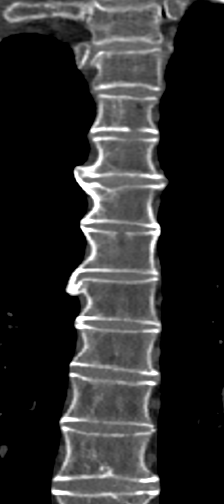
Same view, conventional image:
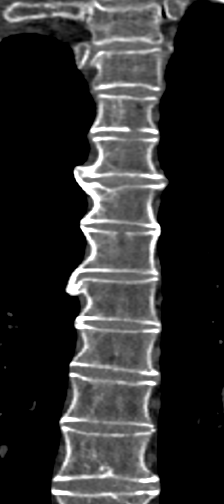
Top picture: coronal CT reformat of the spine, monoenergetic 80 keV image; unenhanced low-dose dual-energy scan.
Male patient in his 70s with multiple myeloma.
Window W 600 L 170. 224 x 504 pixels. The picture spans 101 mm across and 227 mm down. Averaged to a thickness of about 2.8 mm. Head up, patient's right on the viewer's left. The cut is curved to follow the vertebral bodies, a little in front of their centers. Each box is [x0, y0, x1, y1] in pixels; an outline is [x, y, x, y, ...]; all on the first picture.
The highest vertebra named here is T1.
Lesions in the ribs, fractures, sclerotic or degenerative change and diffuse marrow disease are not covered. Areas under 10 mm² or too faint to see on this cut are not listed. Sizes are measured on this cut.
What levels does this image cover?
Levels shown: T1 to T11.
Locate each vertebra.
T1: [86, 0, 163, 44]
T2: [91, 48, 163, 89]
T3: [91, 94, 156, 132]
T4: [81, 137, 160, 178]
T5: [78, 180, 163, 227]
T6: [70, 227, 159, 281]
T7: [72, 278, 159, 323]
T8: [71, 325, 159, 374]
T9: [61, 374, 155, 426]
T10: [54, 428, 157, 481]
T11: [53, 490, 156, 503]
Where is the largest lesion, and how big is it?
12 x 8 mm osteolytic lesion, at [95, 337, 115, 362].
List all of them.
9 x 7 mm osteolytic lesion, at [128, 112, 144, 128].
12 x 8 mm osteolytic lesion, at [95, 337, 115, 362].
4 x 4 mm osteolytic lesion, at [128, 405, 136, 414].